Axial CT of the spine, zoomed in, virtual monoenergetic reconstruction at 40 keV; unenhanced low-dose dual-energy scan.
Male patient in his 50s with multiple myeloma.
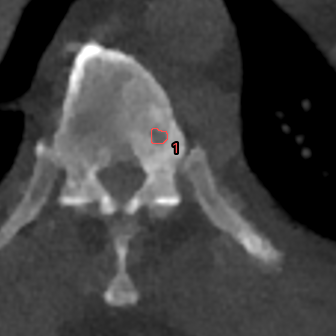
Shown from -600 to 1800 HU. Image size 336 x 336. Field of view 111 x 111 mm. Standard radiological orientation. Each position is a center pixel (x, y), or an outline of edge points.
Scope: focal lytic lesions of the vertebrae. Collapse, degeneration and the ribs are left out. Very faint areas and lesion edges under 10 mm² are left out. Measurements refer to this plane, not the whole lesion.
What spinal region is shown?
Thoracic spine.
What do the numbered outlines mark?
1. Focal lytic lesion, 6 x 4 mm, at center (159, 135).